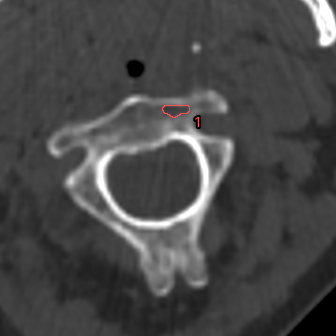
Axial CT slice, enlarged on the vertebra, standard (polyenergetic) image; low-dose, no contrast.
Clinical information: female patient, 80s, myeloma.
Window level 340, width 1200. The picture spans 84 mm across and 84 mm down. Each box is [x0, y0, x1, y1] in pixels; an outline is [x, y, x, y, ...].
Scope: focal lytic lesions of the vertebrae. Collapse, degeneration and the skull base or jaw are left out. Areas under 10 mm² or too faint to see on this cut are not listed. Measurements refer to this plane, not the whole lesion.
Level: C2.
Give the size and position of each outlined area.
1. 6 x 3 mm focal lytic lesion, at [163, 106, 188, 116].